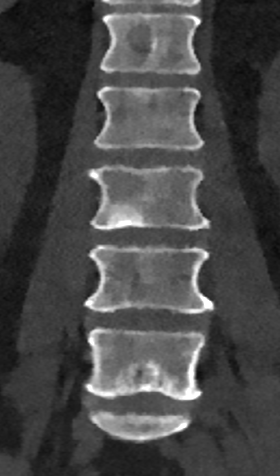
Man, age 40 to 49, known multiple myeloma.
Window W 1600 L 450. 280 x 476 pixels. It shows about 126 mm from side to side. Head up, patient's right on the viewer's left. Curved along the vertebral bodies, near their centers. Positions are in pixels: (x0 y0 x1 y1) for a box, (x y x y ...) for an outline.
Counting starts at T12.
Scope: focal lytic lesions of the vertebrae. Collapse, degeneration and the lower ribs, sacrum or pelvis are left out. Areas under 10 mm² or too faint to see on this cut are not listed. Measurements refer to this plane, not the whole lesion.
Coronal CT reformat of the spine, virtual monoenergetic reconstruction at 40 keV; low-dose, no contrast.
Levels shown: T12 to L5.
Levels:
T12: (103 0 199 4)
L1: (101 14 199 73)
L2: (94 87 202 149)
L3: (90 167 208 227)
L4: (86 245 212 313)
L5: (86 329 204 400)
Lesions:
[{"label": "lytic lesion", "size": "15 x 11 mm", "location": "outline (132 25 147 25 150 30 150 50 148 53 138 53 131 48 127 40 127 34 131 30)"}]